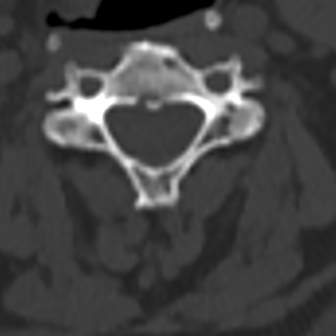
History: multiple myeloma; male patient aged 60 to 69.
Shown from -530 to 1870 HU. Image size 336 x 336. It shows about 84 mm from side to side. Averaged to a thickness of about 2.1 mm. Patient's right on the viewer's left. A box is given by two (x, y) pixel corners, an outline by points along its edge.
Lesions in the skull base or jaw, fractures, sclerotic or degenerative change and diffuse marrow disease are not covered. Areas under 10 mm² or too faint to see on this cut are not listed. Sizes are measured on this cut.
Axial CT slice, enlarged on the vertebra, 40 keV virtual monoenergetic image; low-dose, no contrast.
Region: cervical spine.
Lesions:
No lytic lesion is recorded on this cut.